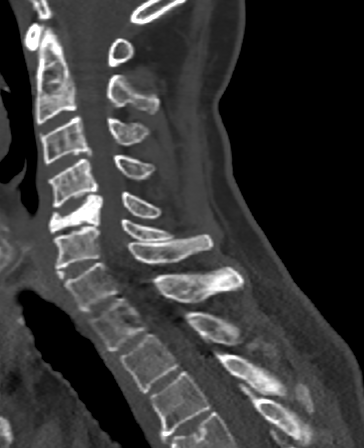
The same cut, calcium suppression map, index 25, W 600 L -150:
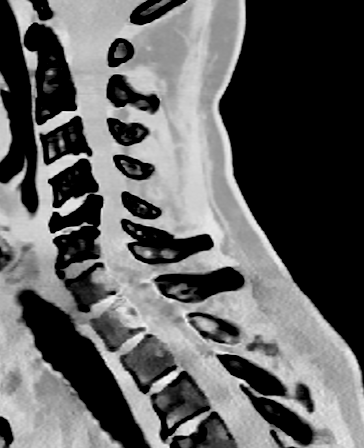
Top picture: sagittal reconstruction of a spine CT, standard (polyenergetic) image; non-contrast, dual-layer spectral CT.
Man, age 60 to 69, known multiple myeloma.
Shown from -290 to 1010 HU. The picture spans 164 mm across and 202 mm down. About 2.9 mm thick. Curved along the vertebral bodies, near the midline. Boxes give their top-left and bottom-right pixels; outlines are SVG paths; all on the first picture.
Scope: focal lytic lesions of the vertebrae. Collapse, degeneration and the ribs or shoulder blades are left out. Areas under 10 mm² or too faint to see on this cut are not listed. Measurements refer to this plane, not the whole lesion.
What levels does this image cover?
Levels shown: C1 to T4.
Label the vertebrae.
C1: x1=25 y1=24 x2=132 y2=65
C2: x1=35 y1=30 x2=158 y2=123
C3: x1=40 y1=117 x2=149 y2=163
C4: x1=48 y1=155 x2=154 y2=207
C5: x1=48 y1=192 x2=160 y2=231
C6: x1=55 y1=219 x2=172 y2=274
C7: x1=59 y1=235 x2=212 y2=311
T1: x1=92 y1=267 x2=243 y2=350
T2: x1=120 y1=312 x2=238 y2=392
T3: x1=150 y1=354 x2=310 y2=438
T4: x1=172 y1=396 x2=314 y2=447
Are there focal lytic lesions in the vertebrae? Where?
- 0.8 x 0.4 cm lytic lesion, at x1=120 y1=315 x2=136 y2=326.